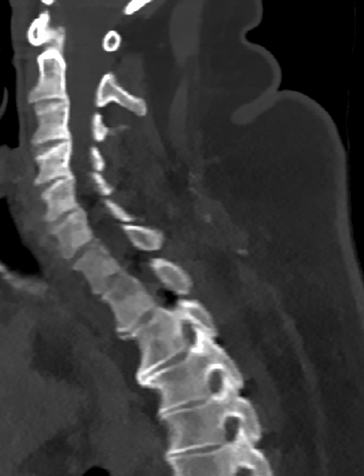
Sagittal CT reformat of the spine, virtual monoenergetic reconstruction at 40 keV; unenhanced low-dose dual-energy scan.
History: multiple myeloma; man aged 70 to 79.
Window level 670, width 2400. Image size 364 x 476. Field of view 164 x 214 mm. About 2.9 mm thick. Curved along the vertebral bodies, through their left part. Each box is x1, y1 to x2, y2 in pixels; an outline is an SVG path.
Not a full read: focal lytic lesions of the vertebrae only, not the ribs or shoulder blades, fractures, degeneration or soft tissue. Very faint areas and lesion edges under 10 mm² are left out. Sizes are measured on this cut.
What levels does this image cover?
Levels shown: C1 to T5.
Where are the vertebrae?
C1: x1=26 y1=12 x2=121 y2=49; C2: x1=28 y1=30 x2=146 y2=115; C3: x1=33 y1=98 x2=108 y2=143; C4: x1=35 y1=140 x2=103 y2=183; C5: x1=42 y1=173 x2=112 y2=221; C6: x1=50 y1=200 x2=131 y2=258; C7: x1=73 y1=225 x2=162 y2=292; T1: x1=102 y1=259 x2=189 y2=330; T2: x1=131 y1=300 x2=216 y2=381; T3: x1=140 y1=327 x2=242 y2=411; T4: x1=161 y1=376 x2=260 y2=453; T5: x1=169 y1=425 x2=270 y2=475
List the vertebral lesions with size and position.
No lytic lesion was outlined on this cut.